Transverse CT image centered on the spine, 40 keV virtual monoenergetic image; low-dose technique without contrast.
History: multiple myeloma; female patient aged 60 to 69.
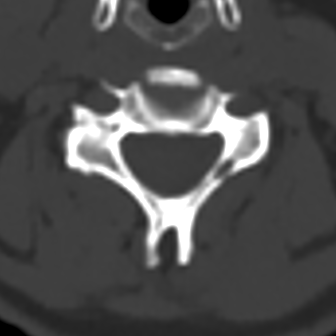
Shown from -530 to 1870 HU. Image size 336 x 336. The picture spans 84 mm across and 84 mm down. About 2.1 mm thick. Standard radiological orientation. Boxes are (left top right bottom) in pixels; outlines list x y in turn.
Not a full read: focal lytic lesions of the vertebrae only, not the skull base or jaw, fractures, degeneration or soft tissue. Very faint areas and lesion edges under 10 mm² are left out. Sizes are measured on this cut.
Cervical spine.
Levels in the slice: C4 and C5.
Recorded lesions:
No lytic lesion is recorded on this cut.